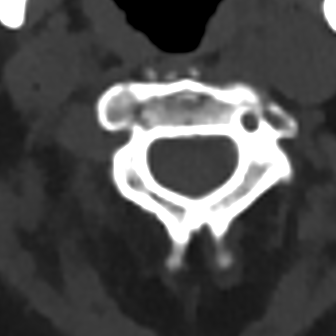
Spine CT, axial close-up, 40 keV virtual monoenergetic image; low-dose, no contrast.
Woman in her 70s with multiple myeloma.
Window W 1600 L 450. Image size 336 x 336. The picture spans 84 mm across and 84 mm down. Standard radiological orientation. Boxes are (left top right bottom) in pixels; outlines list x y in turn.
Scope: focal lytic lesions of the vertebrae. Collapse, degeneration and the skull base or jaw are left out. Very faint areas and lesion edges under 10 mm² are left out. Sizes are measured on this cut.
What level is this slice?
This is C2.
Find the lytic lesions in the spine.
No lytic lesion is recorded on this cut.